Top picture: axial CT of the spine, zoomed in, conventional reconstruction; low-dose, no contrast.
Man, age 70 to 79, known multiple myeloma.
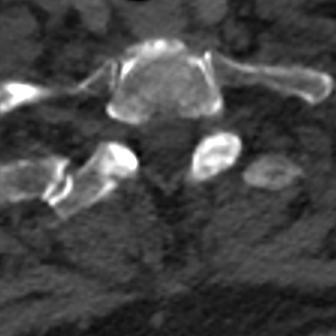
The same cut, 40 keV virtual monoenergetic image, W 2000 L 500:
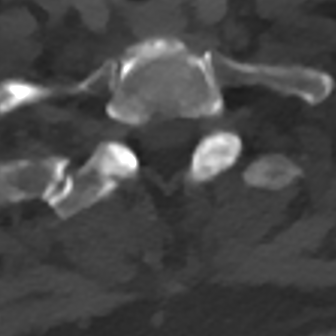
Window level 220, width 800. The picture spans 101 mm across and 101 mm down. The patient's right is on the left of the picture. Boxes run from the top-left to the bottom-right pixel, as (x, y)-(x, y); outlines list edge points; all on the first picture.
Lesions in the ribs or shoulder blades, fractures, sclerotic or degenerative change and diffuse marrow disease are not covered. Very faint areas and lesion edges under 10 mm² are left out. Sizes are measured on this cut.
Region: cervical and thoracic spine.
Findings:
No lytic lesion was outlined on this cut.